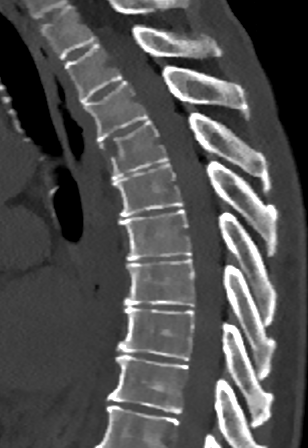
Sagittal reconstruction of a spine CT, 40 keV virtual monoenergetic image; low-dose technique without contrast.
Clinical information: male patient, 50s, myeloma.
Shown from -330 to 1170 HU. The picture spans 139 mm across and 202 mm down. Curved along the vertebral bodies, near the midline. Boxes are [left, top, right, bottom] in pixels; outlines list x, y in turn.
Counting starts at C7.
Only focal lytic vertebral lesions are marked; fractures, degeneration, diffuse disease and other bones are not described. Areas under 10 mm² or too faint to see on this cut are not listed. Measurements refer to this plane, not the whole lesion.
The image shows C7 to T10.
Recorded lesions:
10 x 5 mm focal lytic lesion, at [104, 137, 118, 157].
4 x 4 mm focal lytic lesion, at [161, 436, 170, 444].